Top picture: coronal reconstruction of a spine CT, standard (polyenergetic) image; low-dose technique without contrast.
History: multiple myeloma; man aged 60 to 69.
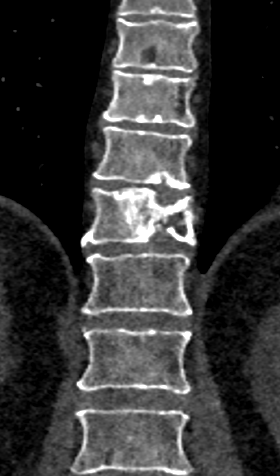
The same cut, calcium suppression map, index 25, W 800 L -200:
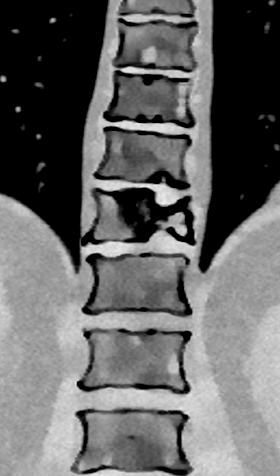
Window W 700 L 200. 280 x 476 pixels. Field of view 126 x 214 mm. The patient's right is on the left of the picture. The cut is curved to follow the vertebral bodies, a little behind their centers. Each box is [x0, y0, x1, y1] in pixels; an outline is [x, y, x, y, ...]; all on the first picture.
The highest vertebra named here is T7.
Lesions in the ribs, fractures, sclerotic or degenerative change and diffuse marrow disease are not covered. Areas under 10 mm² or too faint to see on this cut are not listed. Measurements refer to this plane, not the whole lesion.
The image shows T7 to L2.
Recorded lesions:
Lytic lesion, 9 by 7 mm, at [142, 46, 156, 63]; about 20 HU inside. Lytic lesion, 14 by 5 mm, at [175, 84, 185, 115]; about 10 HU inside. 10 by 9 mm lytic lesion, at [164, 213, 185, 234]; about 30 HU inside. 8 by 5 mm lytic lesion, at [167, 358, 178, 374]. Lytic lesion, 6 by 3 mm, at [105, 451, 111, 464].
Total: five lytic lesions. The largest measures 14 by 5 mm.